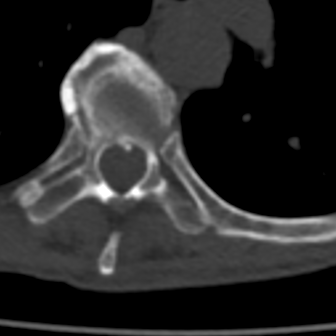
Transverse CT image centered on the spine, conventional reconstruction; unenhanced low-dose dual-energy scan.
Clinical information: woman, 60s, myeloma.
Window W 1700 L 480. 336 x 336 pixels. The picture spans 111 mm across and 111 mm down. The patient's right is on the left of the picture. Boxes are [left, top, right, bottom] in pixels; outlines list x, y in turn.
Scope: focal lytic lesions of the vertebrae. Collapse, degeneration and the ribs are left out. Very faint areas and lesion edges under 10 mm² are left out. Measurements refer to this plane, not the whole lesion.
Region: thoracic spine.
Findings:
No focal lytic lesion is marked on this image.